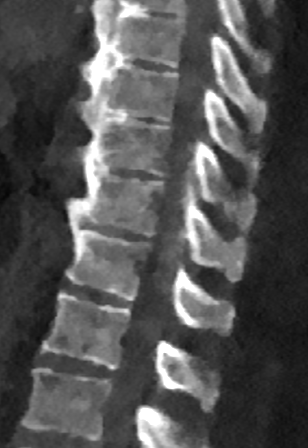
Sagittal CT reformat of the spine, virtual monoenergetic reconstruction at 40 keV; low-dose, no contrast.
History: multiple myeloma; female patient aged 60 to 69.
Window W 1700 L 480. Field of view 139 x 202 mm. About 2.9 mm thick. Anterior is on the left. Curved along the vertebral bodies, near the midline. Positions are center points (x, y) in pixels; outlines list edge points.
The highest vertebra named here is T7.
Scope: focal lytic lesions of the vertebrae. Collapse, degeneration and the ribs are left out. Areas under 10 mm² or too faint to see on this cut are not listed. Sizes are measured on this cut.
Levels shown: T7 to L2.
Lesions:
- Partly shown focal lytic lesion, at center (114, 10).
- 6 by 3 mm focal lytic lesion, at center (93, 321).
- 10 by 7 mm focal lytic lesion, at center (50, 382).